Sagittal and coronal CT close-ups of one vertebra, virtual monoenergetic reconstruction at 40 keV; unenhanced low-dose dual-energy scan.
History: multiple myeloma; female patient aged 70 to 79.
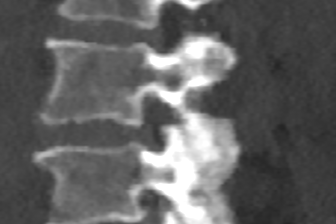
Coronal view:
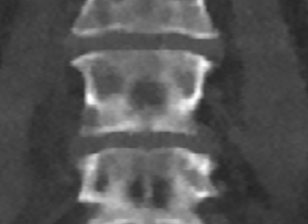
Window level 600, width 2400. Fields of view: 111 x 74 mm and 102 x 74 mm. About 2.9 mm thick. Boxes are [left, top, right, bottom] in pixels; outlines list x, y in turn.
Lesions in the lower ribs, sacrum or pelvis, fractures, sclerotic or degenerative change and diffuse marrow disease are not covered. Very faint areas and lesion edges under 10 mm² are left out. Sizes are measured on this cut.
Lumbar spine.
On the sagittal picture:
Lytic lesion, partly shown, at [117, 0, 141, 20]. 14 mm lytic lesion, outline [134, 53, 140, 54, 143, 58, 140, 66, 142, 68, 150, 66, 150, 72, 154, 76, 149, 79, 144, 78, 142, 83, 136, 85, 133, 90, 127, 87, 116, 87, 116, 82, 132, 75, 129, 65, 120, 64, 123, 57].
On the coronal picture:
Lytic lesion, partly shown, at [94, 0, 109, 27]. 13 mm lytic lesion, at [91, 61, 120, 98].
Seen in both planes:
The lesion at [115, 53, 154, 90] (sagittal) is the one at [91, 61, 120, 98] (coronal): 13 mm front to back, 10 mm side to side, 12 mm tall.